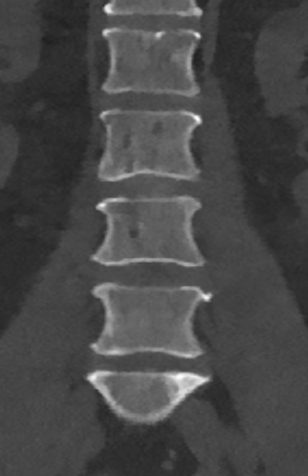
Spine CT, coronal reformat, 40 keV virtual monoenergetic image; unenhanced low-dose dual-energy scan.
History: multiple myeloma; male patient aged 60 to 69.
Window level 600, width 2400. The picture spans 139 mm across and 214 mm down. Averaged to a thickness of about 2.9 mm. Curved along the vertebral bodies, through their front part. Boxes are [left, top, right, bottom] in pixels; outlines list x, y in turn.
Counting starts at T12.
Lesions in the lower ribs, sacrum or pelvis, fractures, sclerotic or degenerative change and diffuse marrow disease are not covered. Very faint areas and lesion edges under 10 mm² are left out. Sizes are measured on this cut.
Levels shown: T12 to L5.
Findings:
[{"label": "focal lytic lesion", "size": "6 x 5 mm", "location": "[127, 227, 138, 237]"}]